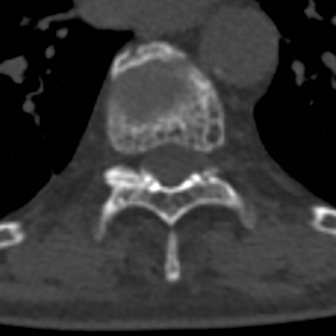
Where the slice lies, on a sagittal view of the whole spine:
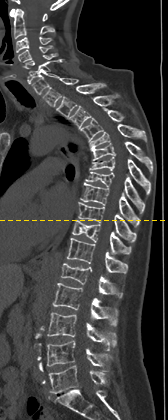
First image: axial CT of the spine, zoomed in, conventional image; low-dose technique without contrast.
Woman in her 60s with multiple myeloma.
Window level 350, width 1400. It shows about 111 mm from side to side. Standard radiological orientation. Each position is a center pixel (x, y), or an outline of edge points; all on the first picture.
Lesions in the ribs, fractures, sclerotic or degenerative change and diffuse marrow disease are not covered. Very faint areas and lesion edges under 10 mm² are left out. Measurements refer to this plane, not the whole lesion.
The slice cuts parts of T9, T10 and T11.
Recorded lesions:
6 x 4 mm focal lytic lesion, at center (213, 133).
In all, one focal lytic lesion on this image.